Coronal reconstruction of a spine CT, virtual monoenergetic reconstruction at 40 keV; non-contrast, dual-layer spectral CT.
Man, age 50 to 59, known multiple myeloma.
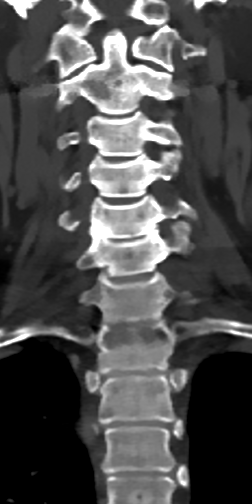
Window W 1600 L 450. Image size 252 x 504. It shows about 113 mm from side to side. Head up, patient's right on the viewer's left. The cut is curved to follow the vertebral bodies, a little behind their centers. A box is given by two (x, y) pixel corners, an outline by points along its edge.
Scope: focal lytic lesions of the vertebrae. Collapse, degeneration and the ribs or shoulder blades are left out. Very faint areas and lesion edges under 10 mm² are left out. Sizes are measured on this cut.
The image shows C1 to T4.
Vertebrae:
C1: (51, 24)-(206, 76); C2: (57, 30)-(173, 113); C3: (57, 111)-(180, 155); C4: (63, 151)-(181, 196); C5: (59, 195)-(194, 237); C6: (77, 223)-(191, 277); C7: (79, 273)-(197, 320); T1: (98, 321)-(173, 373); T2: (98, 375)-(173, 423); T3: (102, 427)-(173, 472); T4: (107, 477)-(175, 503)
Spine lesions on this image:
- Focal osteolytic lesion, 12 x 6 mm, at (87, 81)-(108, 99).
- Focal osteolytic lesion, 29 x 11 mm, at (103, 323)-(167, 347).